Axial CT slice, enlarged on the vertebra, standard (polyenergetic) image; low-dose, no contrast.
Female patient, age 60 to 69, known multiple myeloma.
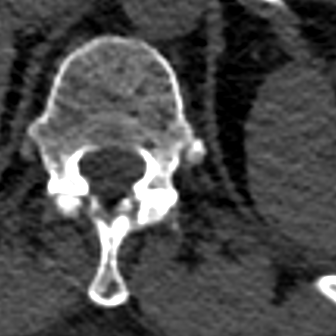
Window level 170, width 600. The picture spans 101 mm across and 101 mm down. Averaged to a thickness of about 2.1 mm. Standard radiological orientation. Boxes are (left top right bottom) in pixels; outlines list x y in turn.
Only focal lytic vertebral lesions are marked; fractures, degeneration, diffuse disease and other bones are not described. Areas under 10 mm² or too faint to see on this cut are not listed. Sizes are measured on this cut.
The slice lies in the thoracic spine.
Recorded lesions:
| Label | Size on this cut | Position |
|---|---|---|
| osteolytic lesion | 10 x 6 mm | (56 102 84 126) |